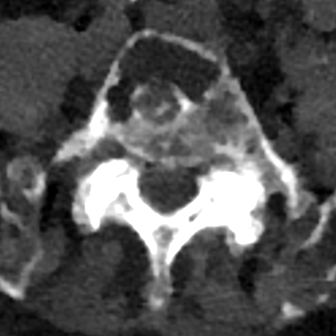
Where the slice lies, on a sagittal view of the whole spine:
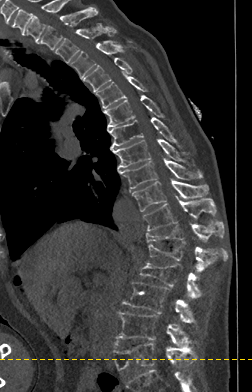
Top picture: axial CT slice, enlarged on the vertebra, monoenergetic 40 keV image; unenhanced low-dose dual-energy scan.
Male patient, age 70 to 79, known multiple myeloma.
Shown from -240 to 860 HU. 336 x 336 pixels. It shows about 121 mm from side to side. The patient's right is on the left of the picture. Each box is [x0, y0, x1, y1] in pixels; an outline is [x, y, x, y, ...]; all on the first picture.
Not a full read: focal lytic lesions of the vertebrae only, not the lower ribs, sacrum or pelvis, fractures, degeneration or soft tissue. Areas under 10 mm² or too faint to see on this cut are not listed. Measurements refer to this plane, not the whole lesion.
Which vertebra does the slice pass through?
This is L5.
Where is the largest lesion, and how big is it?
43 by 27 mm focal lytic lesion, outline [152, 37, 197, 53, 216, 64, 220, 73, 200, 101, 193, 101, 172, 83, 168, 90, 152, 90, 146, 82, 138, 82, 129, 97, 128, 119, 114, 120, 107, 91, 121, 78, 118, 66, 138, 40].
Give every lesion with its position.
43 by 27 mm focal lytic lesion, outline [152, 37, 197, 53, 216, 64, 220, 73, 200, 101, 193, 101, 172, 83, 168, 90, 152, 90, 146, 82, 138, 82, 129, 97, 128, 119, 114, 120, 107, 91, 121, 78, 118, 66, 138, 40].
8 by 6 mm focal lytic lesion, at [168, 140, 188, 155].
5 by 3 mm focal lytic lesion, at [211, 105, 223, 112].